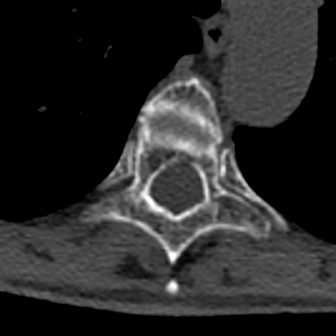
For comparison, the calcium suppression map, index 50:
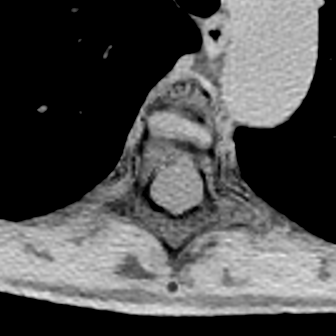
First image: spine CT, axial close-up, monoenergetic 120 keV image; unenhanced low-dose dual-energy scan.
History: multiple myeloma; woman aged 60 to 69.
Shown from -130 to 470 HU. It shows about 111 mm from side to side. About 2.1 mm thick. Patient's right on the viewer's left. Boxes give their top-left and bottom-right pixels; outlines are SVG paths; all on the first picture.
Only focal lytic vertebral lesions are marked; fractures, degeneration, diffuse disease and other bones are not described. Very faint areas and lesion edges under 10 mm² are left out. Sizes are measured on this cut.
Region: thoracic spine.
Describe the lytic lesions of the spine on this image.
Osteolytic lesion, 9 mm, at x1=149 y1=151 x2=174 y2=168.
Total: one osteolytic lesion.